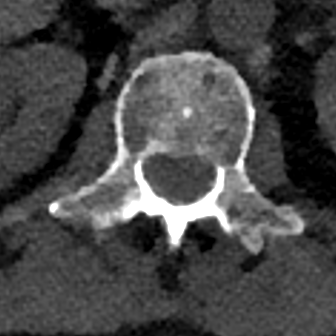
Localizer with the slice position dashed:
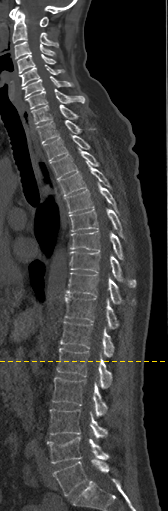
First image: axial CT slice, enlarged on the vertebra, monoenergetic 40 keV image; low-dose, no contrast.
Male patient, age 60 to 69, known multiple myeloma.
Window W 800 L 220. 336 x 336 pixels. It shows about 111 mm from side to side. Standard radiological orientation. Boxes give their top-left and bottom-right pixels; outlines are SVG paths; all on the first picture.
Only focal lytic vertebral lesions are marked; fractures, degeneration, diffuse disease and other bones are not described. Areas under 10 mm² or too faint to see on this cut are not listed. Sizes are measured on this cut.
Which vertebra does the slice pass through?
Level: L1.
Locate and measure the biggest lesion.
16 x 8 mm osteolytic lesion, outline M127 104L137 111L139 126H142L145 121L148 122L145 148L141 151H130L126 146L124 110Z.
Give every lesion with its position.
- 16 x 8 mm osteolytic lesion, outline M127 104L137 111L139 126H142L145 121L148 122L145 148L141 151H130L126 146L124 110Z.
- 8 x 3 mm osteolytic lesion, at x1=135 y1=72 x2=154 y2=88.
- 5 x 3 mm osteolytic lesion, at x1=202 y1=75 x2=216 y2=85.